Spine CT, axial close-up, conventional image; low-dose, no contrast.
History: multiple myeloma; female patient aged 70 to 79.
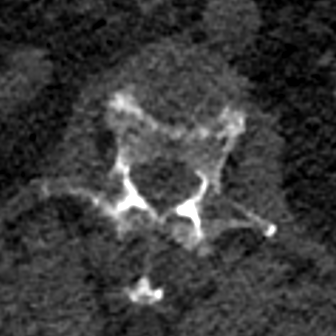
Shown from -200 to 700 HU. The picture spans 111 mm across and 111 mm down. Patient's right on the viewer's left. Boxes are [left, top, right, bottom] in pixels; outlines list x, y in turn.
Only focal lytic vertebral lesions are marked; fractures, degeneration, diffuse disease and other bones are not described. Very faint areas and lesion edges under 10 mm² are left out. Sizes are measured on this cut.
The slice lies in the lumbar spine.
Vertebra: [42, 94, 276, 252].
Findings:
No lytic lesion was outlined on this cut.